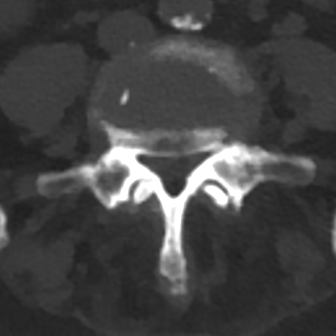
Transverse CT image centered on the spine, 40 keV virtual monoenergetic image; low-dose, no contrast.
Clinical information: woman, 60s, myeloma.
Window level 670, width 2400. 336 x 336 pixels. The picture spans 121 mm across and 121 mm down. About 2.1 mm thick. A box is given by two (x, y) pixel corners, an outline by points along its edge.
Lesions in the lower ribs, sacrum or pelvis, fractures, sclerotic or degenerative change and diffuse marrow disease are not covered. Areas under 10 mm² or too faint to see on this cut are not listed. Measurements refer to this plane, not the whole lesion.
The slice lies in the lumbar spine.
The slice cuts parts of L4 and L5.
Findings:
No lytic lesion is recorded on this cut.